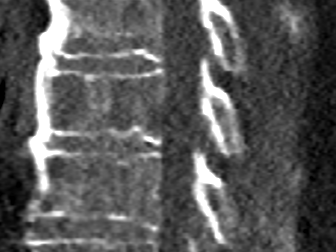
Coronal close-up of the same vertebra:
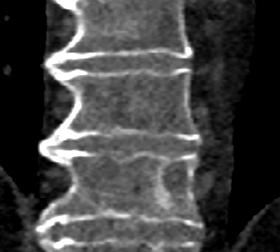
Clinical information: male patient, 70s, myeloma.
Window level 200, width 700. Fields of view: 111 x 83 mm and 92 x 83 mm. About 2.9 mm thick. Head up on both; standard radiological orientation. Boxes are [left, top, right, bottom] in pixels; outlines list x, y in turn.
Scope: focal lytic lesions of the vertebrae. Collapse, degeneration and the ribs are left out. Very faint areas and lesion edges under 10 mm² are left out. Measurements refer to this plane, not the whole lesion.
Spine CT, one level in sagittal and coronal reformats, conventional image; unenhanced low-dose dual-energy scan.
Thoracic spine.
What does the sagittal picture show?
| Label | Size on this cut | Position |
|---|---|---|
| focal osteolytic lesion | partly shown | [121, 0, 142, 21] |
| focal osteolytic lesion | 19 mm | [52, 75, 86, 130] |
| focal osteolytic lesion | 12 mm | [108, 94, 130, 128] |
| focal osteolytic lesion | 7 mm | [150, 109, 161, 130] |
| focal osteolytic lesion | 7 mm | [49, 158, 63, 177] |
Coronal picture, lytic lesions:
| Label | Size on this cut | Position |
|---|---|---|
| focal osteolytic lesion | 13 mm | [154, 16, 181, 52] |
| focal osteolytic lesion | 5 mm | [84, 84, 95, 98] |
| focal osteolytic lesion | 12 mm | [111, 92, 130, 124] |
| focal osteolytic lesion | 11 mm | [164, 162, 188, 192] |
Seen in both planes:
The lesion at [108, 94, 130, 128] (sagittal) is the one at [111, 92, 130, 124] (coronal): 7 mm front to back, 6 mm side to side, 11 mm tall.
The lesion at [150, 109, 161, 130] (sagittal) is the one at [84, 84, 95, 98] (coronal): 4 mm front to back, 4 mm side to side, 7 mm tall.